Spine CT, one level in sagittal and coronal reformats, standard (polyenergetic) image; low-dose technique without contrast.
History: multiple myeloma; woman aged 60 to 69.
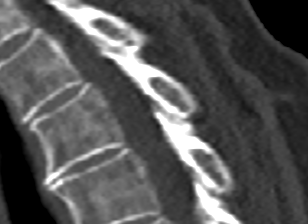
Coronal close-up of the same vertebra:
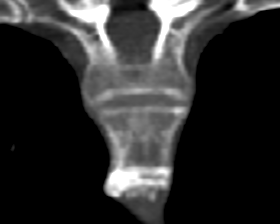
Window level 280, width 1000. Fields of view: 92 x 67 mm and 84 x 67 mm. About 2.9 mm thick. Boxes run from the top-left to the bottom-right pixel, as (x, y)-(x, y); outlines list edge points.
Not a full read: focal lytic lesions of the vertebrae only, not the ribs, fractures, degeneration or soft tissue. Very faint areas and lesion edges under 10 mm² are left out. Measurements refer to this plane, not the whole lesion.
The pictures show the thoracic spine.
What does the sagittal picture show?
0.4 x 0.3 cm osteolytic lesion, at (23, 72)-(35, 83).
0.7 x 0.3 cm osteolytic lesion, at (56, 143)-(66, 165).
Partly shown osteolytic lesion, at (82, 197)-(97, 223).
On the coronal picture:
- 1.0 x 0.7 cm osteolytic lesion, at (132, 143)-(161, 166); mean about 90 HU.
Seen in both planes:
Sagittal (56, 143)-(66, 165) matches coronal (132, 143)-(161, 166); AP 3 mm, transverse 9 mm, craniocaudal 7 mm.